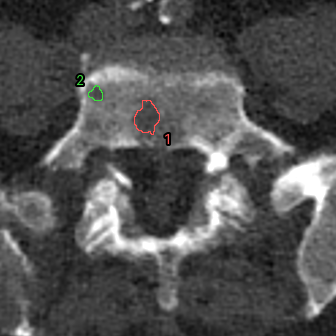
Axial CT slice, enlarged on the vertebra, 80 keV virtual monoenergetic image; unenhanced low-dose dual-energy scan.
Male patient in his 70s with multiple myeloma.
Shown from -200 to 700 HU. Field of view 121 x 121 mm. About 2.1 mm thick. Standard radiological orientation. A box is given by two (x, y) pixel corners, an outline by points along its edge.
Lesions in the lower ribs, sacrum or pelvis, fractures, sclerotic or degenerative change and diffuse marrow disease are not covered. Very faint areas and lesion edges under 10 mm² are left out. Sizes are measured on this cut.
Lumbar spine.
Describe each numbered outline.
1. 12 by 8 mm osteolytic lesion, at (135, 101)-(158, 133).
2. 5 by 4 mm osteolytic lesion, at (89, 86)-(101, 99).